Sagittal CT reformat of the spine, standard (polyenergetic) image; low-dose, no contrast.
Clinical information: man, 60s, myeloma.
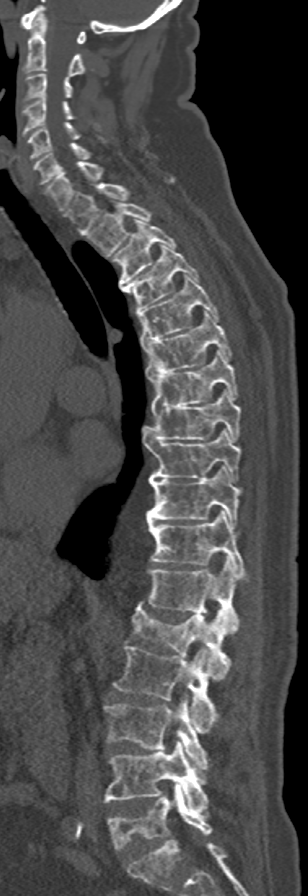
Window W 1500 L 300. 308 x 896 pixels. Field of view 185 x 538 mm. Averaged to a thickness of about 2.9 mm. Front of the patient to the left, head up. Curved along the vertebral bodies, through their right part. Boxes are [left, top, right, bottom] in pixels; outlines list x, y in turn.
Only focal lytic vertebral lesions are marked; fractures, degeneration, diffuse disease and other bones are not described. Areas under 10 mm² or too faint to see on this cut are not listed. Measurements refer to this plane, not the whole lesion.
Vertebrae in view: C1 to L5.
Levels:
C1: [20, 7, 86, 44]; C2: [25, 15, 84, 76]; C3: [26, 73, 73, 99]; C4: [23, 98, 97, 132]; C5: [28, 122, 79, 157]; C6: [33, 142, 89, 184]; C7: [44, 162, 102, 210]; T1: [66, 183, 129, 234]; T2: [87, 201, 151, 256]; T3: [113, 221, 175, 288]; T4: [123, 246, 198, 311]; T5: [139, 275, 219, 341]; T6: [142, 312, 231, 374]; T7: [149, 351, 237, 405]; T8: [144, 390, 240, 441]; T9: [144, 430, 240, 481]; T10: [147, 467, 240, 526]; T11: [149, 511, 244, 577]; T12: [149, 558, 239, 633]; L1: [132, 602, 229, 680]; L2: [113, 646, 216, 732]; L3: [105, 695, 208, 769]; L4: [105, 742, 208, 814]; L5: [108, 784, 211, 849]
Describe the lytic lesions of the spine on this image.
| Finding | Size | Location |
|---|---|---|
| focal lytic lesion | 0.7 x 0.3 cm | [33, 44, 38, 54] |
| focal lytic lesion | 0.6 x 0.3 cm | [31, 77, 40, 82] |
| focal lytic lesion | 0.5 x 0.4 cm | [39, 132, 45, 139] |
| focal lytic lesion | 0.5 x 0.5 cm | [41, 163, 48, 170] |
| focal lytic lesion | 0.9 x 0.7 cm | [75, 217, 87, 228] |
| focal lytic lesion | 0.6 x 0.3 cm | [103, 242, 111, 247] |
| focal lytic lesion | 1.3 x 0.4 cm | [127, 257, 141, 273] |
| focal lytic lesion | 1.3 x 0.6 cm | [139, 283, 149, 303] |
| focal lytic lesion | 1.5 x 0.8 cm | [147, 310, 162, 331] |
| focal lytic lesion | 0.8 x 0.4 cm | [170, 314, 178, 324] |
| focal lytic lesion | 1.5 x 0.6 cm | [155, 349, 175, 366] |
| focal lytic lesion | 1.2 x 0.8 cm | [163, 384, 177, 400] |
| focal lytic lesion | 1.8 x 1.5 cm | in 2 parts (size of the first), [162, 412, 186, 436] and [191, 412, 198, 416] |
| focal lytic lesion | 0.6 x 0.4 cm | [202, 425, 208, 435] |
| focal lytic lesion | 1.6 x 1.0 cm | [158, 446, 182, 463] |
| focal lytic lesion | 1.0 x 0.7 cm | [171, 528, 183, 543] |
| focal lytic lesion | 0.9 x 0.6 cm | [215, 533, 227, 545] |
| focal lytic lesion | 1.4 x 0.8 cm | [125, 709, 147, 723] |
| focal lytic lesion | 2.6 x 1.8 cm | outline [124, 767, 126, 767, 126, 771, 128, 773, 131, 770, 136, 770, 138, 773, 144, 770, 150, 774, 152, 777, 144, 781, 149, 785, 149, 792, 132, 793, 130, 788, 125, 783, 123, 783, 121, 785, 120, 796, 115, 795, 113, 793, 113, 788, 121, 781] |
| focal lytic lesion | 0.8 x 0.5 cm | [119, 823, 131, 832] |